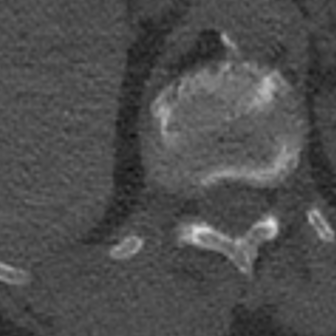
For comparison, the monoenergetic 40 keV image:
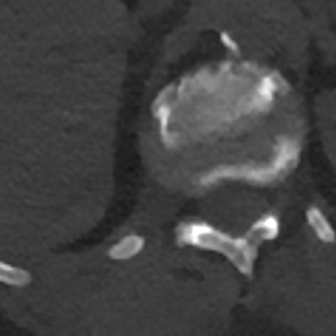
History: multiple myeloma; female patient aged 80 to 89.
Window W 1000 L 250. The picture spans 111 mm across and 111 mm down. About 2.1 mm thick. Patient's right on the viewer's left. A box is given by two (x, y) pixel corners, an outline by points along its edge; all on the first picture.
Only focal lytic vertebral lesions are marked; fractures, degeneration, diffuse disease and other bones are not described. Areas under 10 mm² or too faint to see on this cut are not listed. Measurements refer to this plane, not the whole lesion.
Top picture: axial CT slice, enlarged on the vertebra, monoenergetic 120 keV image; low-dose technique without contrast.
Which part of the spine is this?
Region: thoracic and lumbar spine.
Levels in the slice: T12 and L1.
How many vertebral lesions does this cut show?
No lytic lesion was outlined on this cut.